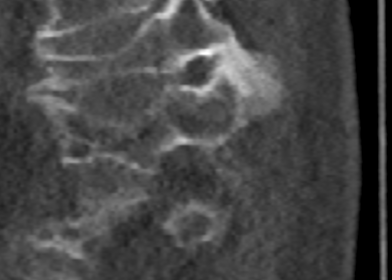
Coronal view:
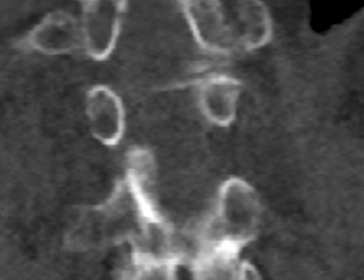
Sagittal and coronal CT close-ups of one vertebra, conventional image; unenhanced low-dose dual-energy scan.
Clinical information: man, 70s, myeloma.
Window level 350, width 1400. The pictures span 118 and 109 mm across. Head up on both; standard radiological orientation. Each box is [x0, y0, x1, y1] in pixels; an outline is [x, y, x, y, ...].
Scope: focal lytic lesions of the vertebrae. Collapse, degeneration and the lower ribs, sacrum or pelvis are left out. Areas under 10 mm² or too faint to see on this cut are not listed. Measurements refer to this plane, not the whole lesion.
Region: thoracic and lumbar spine.
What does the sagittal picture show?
8 x 4 mm focal lytic lesion, at [67, 61, 92, 76]. Focal lytic lesion, 5 x 3 mm, seen as 2 separate areas, of which the first was measured, [72, 145, 88, 156] and [114, 139, 132, 150]. Focal lytic lesion, 9 x 6 mm, at [177, 114, 206, 132].
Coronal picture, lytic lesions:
Focal lytic lesion, 6 x 5 mm, at [96, 115, 114, 133].
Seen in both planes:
The lesion at [177, 114, 206, 132] (sagittal) is the one at [96, 115, 114, 133] (coronal): 9 mm front to back, 6 mm side to side, 6 mm tall.